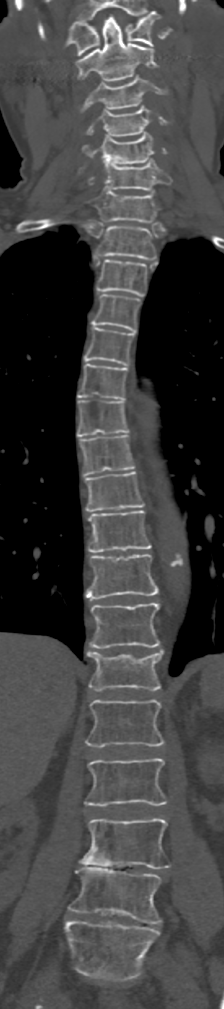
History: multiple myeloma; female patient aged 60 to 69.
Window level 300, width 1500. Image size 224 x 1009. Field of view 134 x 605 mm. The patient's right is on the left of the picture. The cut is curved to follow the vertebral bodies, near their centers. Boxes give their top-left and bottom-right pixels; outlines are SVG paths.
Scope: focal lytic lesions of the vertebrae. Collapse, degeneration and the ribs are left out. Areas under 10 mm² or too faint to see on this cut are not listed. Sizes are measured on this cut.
Coronal CT reformat of the spine, conventional image; low-dose, no contrast.
Vertebrae in view: C1 to L5.
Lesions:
6 x 3 mm focal osteolytic lesion, in 2 parts (size of the first), x1=107 y1=60 x2=116 y2=64 and x1=107 y1=52 x2=117 y2=58. Focal osteolytic lesion, 8 x 3 mm, at x1=100 y1=90 x2=112 y2=94. 10 x 5 mm focal osteolytic lesion, at x1=126 y1=83 x2=139 y2=93. 8 x 4 mm focal osteolytic lesion, at x1=137 y1=139 x2=148 y2=150. 6 x 4 mm focal osteolytic lesion, at x1=100 y1=280 x2=107 y2=286. Focal osteolytic lesion, 14 x 5 mm, at x1=134 y1=267 x2=143 y2=289. 10 x 5 mm focal osteolytic lesion, at x1=89 y1=342 x2=99 y2=356. Focal osteolytic lesion, 9 x 5 mm, at x1=85 y1=381 x2=99 y2=390. Focal osteolytic lesion, 14 x 7 mm, at x1=88 y1=401 x2=99 y2=423. Focal osteolytic lesion, 8 x 7 mm, at x1=92 y1=443 x2=104 y2=455. 16 x 5 mm focal osteolytic lesion, at x1=131 y1=564 x2=139 y2=590. Focal osteolytic lesion, 13 x 7 mm, at x1=101 y1=722 x2=121 y2=734. Focal osteolytic lesion, 8 x 5 mm, at x1=131 y1=715 x2=144 y2=723. 12 x 6 mm focal osteolytic lesion, at x1=105 y1=823 x2=115 y2=842. 6 x 4 mm focal osteolytic lesion, at x1=145 y1=853 x2=151 y2=861. 6 x 3 mm focal osteolytic lesion, at x1=160 y1=856 x2=167 y2=863. Focal osteolytic lesion, 7 x 4 mm, at x1=81 y1=928 x2=92 y2=935. 6 x 2 mm focal osteolytic lesion, at x1=128 y1=936 x2=137 y2=939.
In all, 18 focal osteolytic lesions on this image. Largest: 16 x 5 mm.